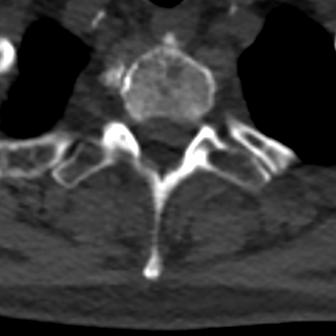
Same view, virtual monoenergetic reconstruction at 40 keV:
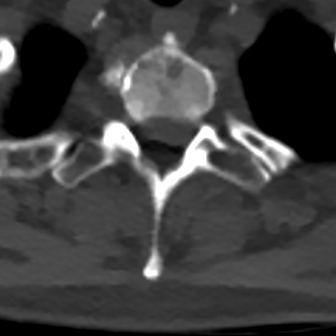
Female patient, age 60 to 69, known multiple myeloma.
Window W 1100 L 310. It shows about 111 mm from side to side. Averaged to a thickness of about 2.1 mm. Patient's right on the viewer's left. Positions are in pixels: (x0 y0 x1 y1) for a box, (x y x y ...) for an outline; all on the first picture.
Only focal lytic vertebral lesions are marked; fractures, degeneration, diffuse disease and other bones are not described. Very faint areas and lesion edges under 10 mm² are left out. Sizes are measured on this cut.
Top picture: transverse CT image centered on the spine, conventional reconstruction; low-dose, no contrast.
Thoracic spine.
The slice cuts parts of T1 and T2.
Lesions:
| Finding | Size | Location |
|---|---|---|
| osteolytic lesion | 0.7 x 0.4 cm | (166 59 182 77) |